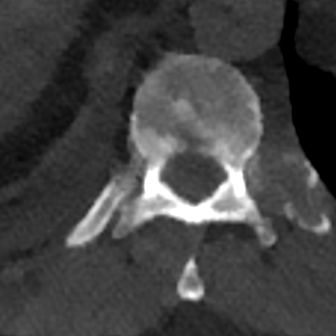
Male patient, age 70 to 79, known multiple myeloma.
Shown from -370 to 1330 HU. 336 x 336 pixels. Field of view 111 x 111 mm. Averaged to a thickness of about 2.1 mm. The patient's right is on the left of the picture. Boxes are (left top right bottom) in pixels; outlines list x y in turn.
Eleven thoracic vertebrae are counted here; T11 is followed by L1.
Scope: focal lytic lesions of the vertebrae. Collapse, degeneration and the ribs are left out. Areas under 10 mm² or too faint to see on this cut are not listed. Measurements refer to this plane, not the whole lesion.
Axial CT slice, enlarged on the vertebra, 40 keV virtual monoenergetic image; low-dose technique without contrast.
Region: thoracic spine.
The slice cuts parts of T10 and T11.
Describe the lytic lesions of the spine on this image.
No lytic lesion was outlined on this cut.